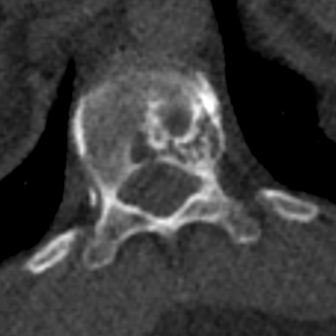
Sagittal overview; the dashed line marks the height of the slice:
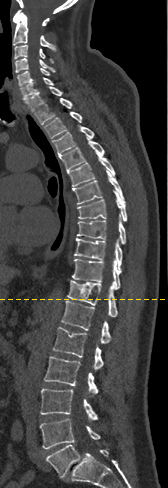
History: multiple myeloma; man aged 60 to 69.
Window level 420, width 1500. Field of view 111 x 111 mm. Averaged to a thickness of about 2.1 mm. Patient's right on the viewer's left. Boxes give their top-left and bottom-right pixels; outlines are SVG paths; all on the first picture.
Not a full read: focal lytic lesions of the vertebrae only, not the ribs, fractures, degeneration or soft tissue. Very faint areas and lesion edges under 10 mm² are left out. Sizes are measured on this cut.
Top picture: axial CT of the spine, zoomed in, standard (polyenergetic) image; unenhanced low-dose dual-energy scan.
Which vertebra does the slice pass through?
Level: T11.
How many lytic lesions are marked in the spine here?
One lytic lesion.
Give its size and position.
Lytic lesion, 8 x 6 mm, at x1=131 y1=136 x2=150 y2=160.